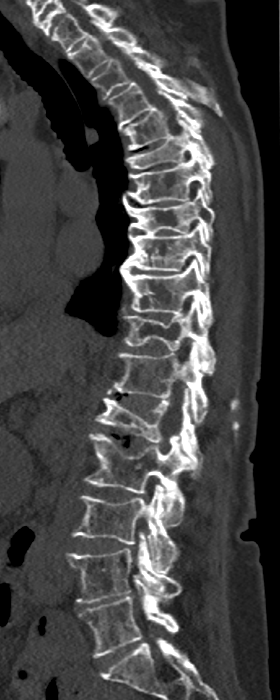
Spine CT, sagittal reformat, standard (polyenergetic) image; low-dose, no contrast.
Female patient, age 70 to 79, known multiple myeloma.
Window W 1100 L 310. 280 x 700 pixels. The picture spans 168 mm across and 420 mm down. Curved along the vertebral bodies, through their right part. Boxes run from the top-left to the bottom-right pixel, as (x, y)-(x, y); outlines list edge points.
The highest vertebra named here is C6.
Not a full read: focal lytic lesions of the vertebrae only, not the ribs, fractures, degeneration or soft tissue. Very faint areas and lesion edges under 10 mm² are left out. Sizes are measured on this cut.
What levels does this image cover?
Vertebrae in view: C6 to L5.
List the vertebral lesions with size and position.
Partly shown lytic lesion, at (38, 0)-(43, 7).
11 mm lytic lesion, at (68, 21)-(78, 38).
9 mm lytic lesion, at (81, 58)-(93, 70).
12 mm lytic lesion, at (99, 72)-(117, 89).
10 mm lytic lesion, at (164, 172)-(174, 187).
15 mm lytic lesion, at (156, 210)-(177, 226).
17 mm lytic lesion, at (146, 239)-(172, 255).
19 mm lytic lesion, in 2 parts (size of the first), (149, 280)-(171, 306) and (140, 295)-(148, 308).
16 mm lytic lesion, in 2 parts (size of the first), (139, 322)-(164, 337) and (192, 323)-(196, 330).
14 mm lytic lesion, at (130, 365)-(143, 385).
9 mm lytic lesion, at (117, 414)-(130, 423).
28 mm lytic lesion, outline (114, 454) (118, 454) (126, 461) (149, 455) (154, 460) (156, 468) (147, 470) (141, 479) (134, 480) (130, 485) (125, 485) (113, 479) (112, 455).
27 mm lytic lesion, in 2 parts (size of the first), (96, 503)-(130, 533) and (97, 503)-(102, 514).
20 mm lytic lesion, in 3 parts (size of the first), outline (92, 563) (94, 563) (94, 567) (91, 570) (92, 574) (108, 572) (111, 575) (112, 587) (109, 591) (105, 591) (102, 588) (102, 584) (99, 581) (92, 581) (92, 575) (87, 572) (87, 567), (120, 554)-(125, 576) and (99, 560)-(104, 567).
6 mm lytic lesion, at (167, 584)-(175, 591).
10 mm lytic lesion, at (86, 614)-(99, 626).
11 mm lytic lesion, at (108, 629)-(119, 644).